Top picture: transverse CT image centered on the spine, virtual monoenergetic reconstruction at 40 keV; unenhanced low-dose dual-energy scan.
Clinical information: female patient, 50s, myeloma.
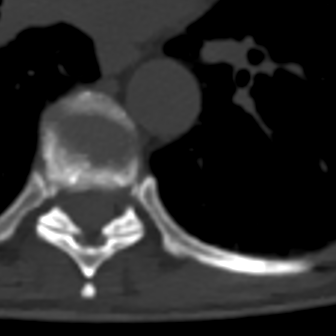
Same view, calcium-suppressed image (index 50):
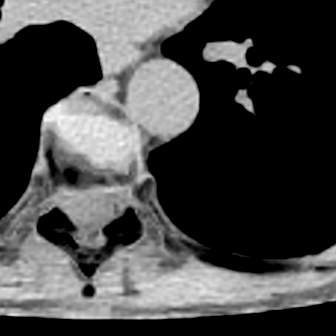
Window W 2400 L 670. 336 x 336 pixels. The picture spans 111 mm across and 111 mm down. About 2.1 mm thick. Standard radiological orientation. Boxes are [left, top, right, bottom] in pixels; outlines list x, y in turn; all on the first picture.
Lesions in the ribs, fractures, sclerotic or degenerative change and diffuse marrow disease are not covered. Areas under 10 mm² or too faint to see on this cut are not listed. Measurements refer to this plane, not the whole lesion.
Thoracic spine.
The vertebra's cross-section is at [37, 136, 142, 276].
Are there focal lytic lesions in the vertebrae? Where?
No focal lytic lesion is marked on this image.